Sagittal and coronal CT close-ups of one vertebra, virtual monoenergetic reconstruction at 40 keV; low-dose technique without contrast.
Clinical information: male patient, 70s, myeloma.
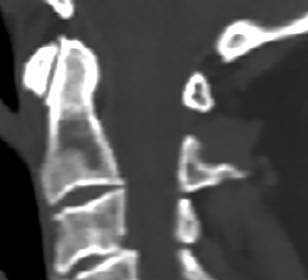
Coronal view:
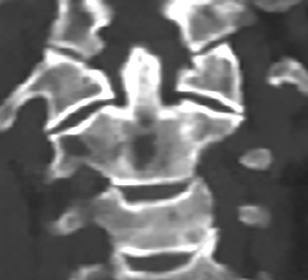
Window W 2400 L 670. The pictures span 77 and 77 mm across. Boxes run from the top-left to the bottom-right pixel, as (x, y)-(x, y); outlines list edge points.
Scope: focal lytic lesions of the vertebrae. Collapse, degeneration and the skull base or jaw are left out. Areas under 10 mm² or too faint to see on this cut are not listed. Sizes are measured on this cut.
Region: cervical spine.
Centered on C2. Also in view: C1, C3 and C4.
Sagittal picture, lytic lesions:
| Finding | Size | Location |
|---|---|---|
| focal osteolytic lesion | 1.4 x 0.6 cm | outline (70, 123) (76, 124) (75, 137) (87, 138) (96, 146) (100, 159) (98, 169) (85, 165) (83, 151) (62, 146) (58, 134) (64, 125) |
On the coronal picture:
| Label | Size on this cut | Position |
|---|---|---|
| focal osteolytic lesion | 0.7 x 0.4 cm | (63, 137)-(89, 155) |
| focal osteolytic lesion | 1.0 x 0.6 cm | (134, 133)-(156, 169) |
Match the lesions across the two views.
Sagittal (58, 123)-(100, 169) matches coronal (134, 133)-(156, 169); AP 11 mm, transverse 6 mm, craniocaudal 12 mm.